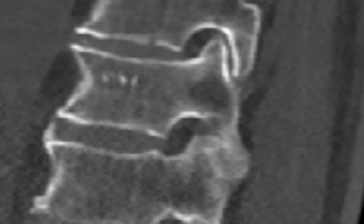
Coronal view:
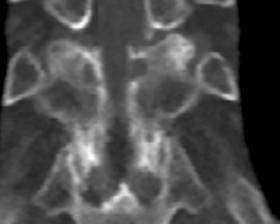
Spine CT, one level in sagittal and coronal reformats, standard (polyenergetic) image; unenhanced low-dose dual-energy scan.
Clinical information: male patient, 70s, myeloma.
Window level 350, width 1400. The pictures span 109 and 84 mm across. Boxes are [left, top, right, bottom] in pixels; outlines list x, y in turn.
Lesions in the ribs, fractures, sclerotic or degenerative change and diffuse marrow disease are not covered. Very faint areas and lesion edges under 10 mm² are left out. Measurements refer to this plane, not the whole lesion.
Thoracic spine.
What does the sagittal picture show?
- 11 x 7 mm osteolytic lesion, at [191, 82, 225, 107].
- 10 x 6 mm osteolytic lesion, at [169, 184, 199, 202].
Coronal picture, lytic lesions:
- 9 x 7 mm osteolytic lesion, at [157, 82, 184, 107].
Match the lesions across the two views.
The lesion at [191, 82, 225, 107] (sagittal) is the one at [157, 82, 184, 107] (coronal): 10 mm front to back, 8 mm side to side, 8 mm tall.